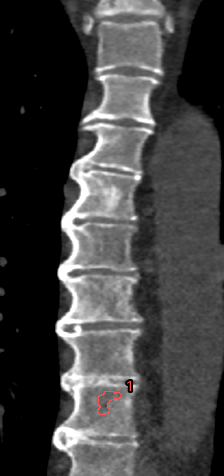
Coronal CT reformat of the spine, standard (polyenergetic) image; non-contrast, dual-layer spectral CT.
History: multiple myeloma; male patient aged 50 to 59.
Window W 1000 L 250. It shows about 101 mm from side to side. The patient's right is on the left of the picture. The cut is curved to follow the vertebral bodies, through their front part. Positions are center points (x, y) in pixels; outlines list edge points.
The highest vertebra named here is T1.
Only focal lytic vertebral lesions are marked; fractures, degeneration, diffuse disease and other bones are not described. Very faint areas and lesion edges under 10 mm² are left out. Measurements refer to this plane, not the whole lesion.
The image shows T1 to T10.
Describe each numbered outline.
1. Lytic lesion, 12 x 7 mm, at center (109, 402).